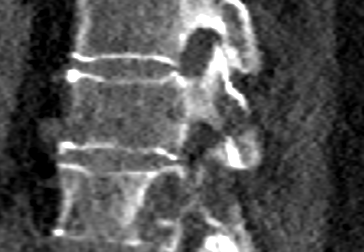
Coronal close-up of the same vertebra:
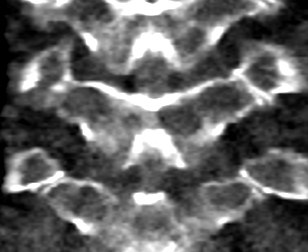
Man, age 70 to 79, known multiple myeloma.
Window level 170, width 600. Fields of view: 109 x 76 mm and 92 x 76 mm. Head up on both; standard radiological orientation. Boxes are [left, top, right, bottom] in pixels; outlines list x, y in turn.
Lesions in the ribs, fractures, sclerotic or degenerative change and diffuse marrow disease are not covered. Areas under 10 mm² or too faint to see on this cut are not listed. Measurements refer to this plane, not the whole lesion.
Two enlarged CT reformats of a vertebra, sagittal then coronal, conventional image; unenhanced low-dose dual-energy scan.
Region: thoracic spine.
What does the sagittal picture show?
12 x 6 mm focal lytic lesion, at [89, 32, 126, 51]. Focal lytic lesion, 12 x 6 mm, at [69, 103, 93, 143]. 6 x 4 mm focal lytic lesion, at [226, 110, 244, 127]. Focal lytic lesion, 22 x 11 mm, in 3 parts (size of the first), [138, 174, 179, 244], [203, 162, 222, 214] and outline [100, 178, 106, 179, 109, 191, 114, 187, 120, 189, 119, 193, 108, 196, 106, 204, 95, 197, 95, 192, 101, 184].
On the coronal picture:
Focal lytic lesion, 10 x 5 mm, at [162, 110, 195, 125].
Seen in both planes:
The lesion at [226, 110, 244, 127] (sagittal) is the one at [162, 110, 195, 125] (coronal): 6 mm front to back, 10 mm side to side, 5 mm tall.